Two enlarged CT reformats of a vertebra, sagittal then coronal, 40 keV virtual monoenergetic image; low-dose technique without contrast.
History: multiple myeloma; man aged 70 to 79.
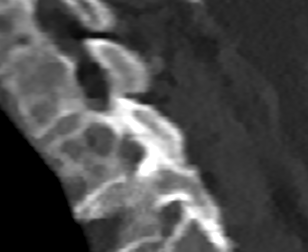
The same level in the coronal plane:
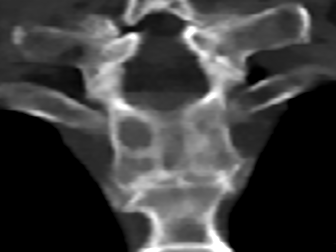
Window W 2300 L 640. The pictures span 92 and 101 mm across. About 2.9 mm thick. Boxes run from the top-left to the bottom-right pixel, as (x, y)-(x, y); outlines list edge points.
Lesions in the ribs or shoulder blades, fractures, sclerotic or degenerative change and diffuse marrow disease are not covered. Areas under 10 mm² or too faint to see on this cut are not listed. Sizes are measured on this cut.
The pictures show the cervical and thoracic spine.
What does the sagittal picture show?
Partly shown focal osteolytic lesion, at (0, 15)-(11, 31).
6 x 5 mm focal osteolytic lesion, at (31, 104)-(46, 121).
6 x 4 mm focal osteolytic lesion, at (61, 141)-(80, 157).
7 x 6 mm focal osteolytic lesion, at (68, 177)-(86, 199).
10 x 8 mm focal osteolytic lesion, at (84, 125)-(112, 155).
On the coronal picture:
11 x 8 mm focal osteolytic lesion, at (118, 118)-(150, 147).
5 x 4 mm focal osteolytic lesion, at (164, 152)-(176, 169).
8 x 5 mm focal osteolytic lesion, at (177, 224)-(202, 241).
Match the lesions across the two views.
Sagittal (84, 125)-(112, 155) matches coronal (118, 118)-(150, 147); AP 8 mm, transverse 10 mm, craniocaudal 9 mm.